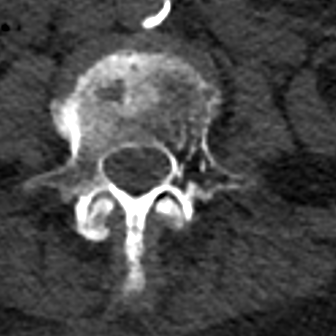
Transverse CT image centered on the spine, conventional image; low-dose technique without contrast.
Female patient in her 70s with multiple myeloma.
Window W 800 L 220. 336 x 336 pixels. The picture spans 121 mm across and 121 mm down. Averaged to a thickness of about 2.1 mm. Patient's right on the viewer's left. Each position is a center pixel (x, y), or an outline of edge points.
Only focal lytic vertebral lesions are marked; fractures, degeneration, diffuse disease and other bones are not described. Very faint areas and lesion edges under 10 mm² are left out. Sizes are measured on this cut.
Region: lumbar spine.
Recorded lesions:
0.9 x 0.7 cm osteolytic lesion, at center (176, 86). Osteolytic lesion, 2.0 x 1.1 cm, seen as 2 separate areas, of which the first was measured, outline (171, 142) (174, 143) (174, 148) (179, 153) (183, 151) (187, 143) (188, 150) (185, 154) (187, 163) (198, 150) (201, 151) (199, 170) (204, 176) (203, 186) (189, 179) (181, 186) (183, 162) (175, 156) (170, 148) and center (217, 175).
Total: two osteolytic lesions. The largest measures 2.0 x 1.1 cm.